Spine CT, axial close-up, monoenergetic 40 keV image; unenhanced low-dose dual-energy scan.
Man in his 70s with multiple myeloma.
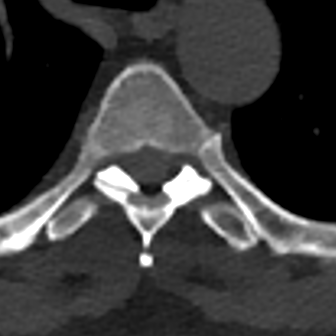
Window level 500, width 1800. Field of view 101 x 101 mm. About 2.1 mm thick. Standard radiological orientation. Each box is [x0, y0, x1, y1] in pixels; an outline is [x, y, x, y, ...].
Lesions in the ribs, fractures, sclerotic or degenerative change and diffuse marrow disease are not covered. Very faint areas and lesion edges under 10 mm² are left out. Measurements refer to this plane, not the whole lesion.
Thoracic spine.
Levels in the slice: T5 and T6.
Findings:
No lytic lesion is recorded on this cut.